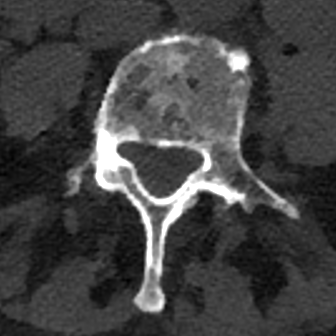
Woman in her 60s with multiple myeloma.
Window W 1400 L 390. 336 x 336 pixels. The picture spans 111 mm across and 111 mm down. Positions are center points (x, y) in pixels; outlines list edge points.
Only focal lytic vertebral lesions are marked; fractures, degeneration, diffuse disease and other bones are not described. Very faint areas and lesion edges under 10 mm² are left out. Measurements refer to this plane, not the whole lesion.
Spine CT, axial close-up, monoenergetic 40 keV image; non-contrast, dual-layer spectral CT.
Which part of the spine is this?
Region: lumbar spine.
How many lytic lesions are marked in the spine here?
One focal osteolytic lesion.
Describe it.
- Focal osteolytic lesion, 7 x 3 mm, at center (140, 100).